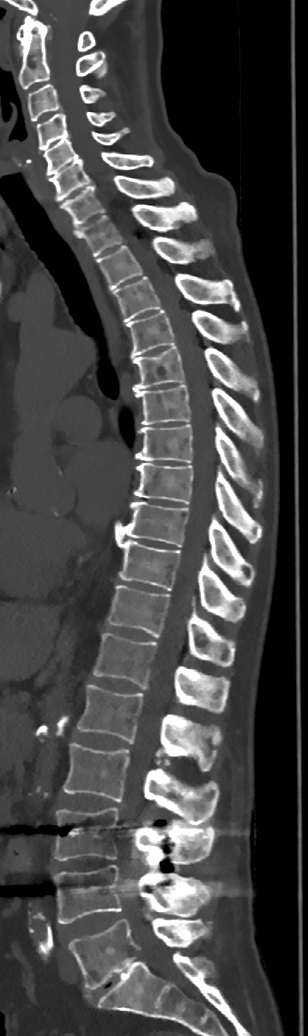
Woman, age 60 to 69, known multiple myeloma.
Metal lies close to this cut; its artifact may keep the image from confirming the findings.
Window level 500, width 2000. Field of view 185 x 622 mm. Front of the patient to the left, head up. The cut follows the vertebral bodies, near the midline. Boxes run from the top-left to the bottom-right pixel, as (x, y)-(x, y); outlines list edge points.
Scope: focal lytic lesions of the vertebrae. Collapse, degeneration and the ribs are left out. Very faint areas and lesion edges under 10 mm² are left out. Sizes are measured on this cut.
Spine CT, sagittal reformat, 40 keV virtual monoenergetic image; low-dose, no contrast.
Vertebrae in view: C1 to L5.
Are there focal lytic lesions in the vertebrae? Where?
9 x 5 mm focal lytic lesion, at (28, 55)-(35, 68). 5 x 4 mm focal lytic lesion, at (76, 173)-(83, 180). Focal lytic lesion, 6 x 5 mm, at (75, 202)-(84, 209). 8 x 6 mm focal lytic lesion, at (157, 366)-(166, 377). 10 x 4 mm focal lytic lesion, at (150, 437)-(156, 453). Focal lytic lesion, 6 x 3 mm, at (153, 471)-(158, 480). Focal lytic lesion, 6 x 3 mm, at (166, 573)-(170, 583). 6 x 4 mm focal lytic lesion, at (81, 954)-(87, 962). Focal lytic lesion, 9 x 7 mm, at (89, 971)-(100, 983).
Total: nine focal lytic lesions.